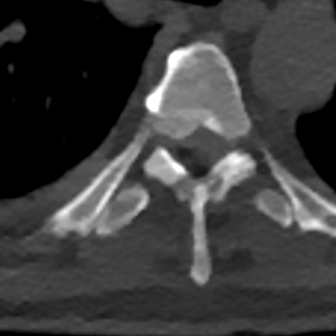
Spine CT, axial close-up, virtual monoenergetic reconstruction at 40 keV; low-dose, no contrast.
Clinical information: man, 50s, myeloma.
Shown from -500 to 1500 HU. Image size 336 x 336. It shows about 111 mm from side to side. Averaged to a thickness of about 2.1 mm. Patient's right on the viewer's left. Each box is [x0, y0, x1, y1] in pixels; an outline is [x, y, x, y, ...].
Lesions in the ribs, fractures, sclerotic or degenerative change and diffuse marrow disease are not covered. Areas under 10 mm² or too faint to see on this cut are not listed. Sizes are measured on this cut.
Thoracic spine.
Spine lesions on this image:
No focal lytic lesion is marked on this image.